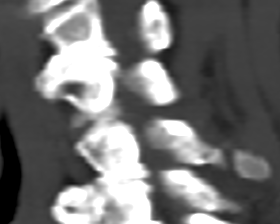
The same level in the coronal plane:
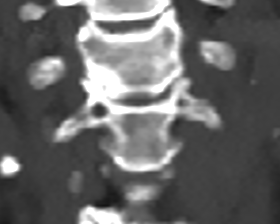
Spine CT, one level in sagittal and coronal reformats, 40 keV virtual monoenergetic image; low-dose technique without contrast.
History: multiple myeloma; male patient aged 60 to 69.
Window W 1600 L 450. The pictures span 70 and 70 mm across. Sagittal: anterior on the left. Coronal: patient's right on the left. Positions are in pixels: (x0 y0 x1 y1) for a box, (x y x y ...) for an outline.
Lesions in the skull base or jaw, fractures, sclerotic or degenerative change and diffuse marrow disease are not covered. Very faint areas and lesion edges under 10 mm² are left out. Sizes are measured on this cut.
Cervical spine.
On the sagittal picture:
5 x 3 mm lytic lesion, at (62 82 81 94).
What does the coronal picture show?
7 x 5 mm lytic lesion, at (121 114 147 134).